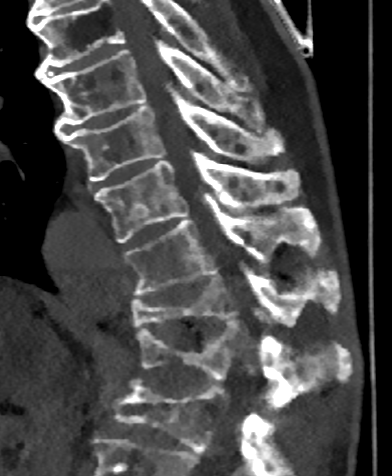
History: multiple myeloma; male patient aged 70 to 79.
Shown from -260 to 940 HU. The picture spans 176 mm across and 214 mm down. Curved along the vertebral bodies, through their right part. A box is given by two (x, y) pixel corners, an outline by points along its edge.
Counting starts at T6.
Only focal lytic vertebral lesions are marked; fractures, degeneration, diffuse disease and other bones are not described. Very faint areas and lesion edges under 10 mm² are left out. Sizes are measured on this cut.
Sagittal CT reformat of the spine, virtual monoenergetic reconstruction at 40 keV; low-dose technique without contrast.
Levels shown: T6 to L3.
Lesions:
Osteolytic lesion, 27 x 15 mm, outline (102, 4) (106, 4) (113, 10) (112, 21) (115, 32) (86, 44) (83, 50) (66, 46) (68, 42) (64, 37) (64, 31) (68, 24) (78, 16) (98, 11). 9 x 6 mm osteolytic lesion, seen as 2 separate areas, of which the first was measured, (77, 76)-(95, 88) and (90, 95)-(103, 100). Osteolytic lesion, 6 x 5 mm, at (112, 69)-(122, 79). Osteolytic lesion, 8 x 5 mm, at (103, 150)-(119, 161). Osteolytic lesion, 14 x 5 mm, at (121, 403)-(152, 415). Partly visible osteolytic lesion, seen as 2 separate areas, (137, 462)-(156, 475) and (127, 454)-(139, 473).
Summary: six osteolytic lesions.